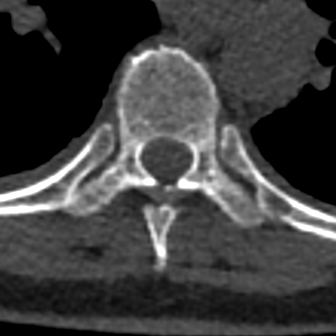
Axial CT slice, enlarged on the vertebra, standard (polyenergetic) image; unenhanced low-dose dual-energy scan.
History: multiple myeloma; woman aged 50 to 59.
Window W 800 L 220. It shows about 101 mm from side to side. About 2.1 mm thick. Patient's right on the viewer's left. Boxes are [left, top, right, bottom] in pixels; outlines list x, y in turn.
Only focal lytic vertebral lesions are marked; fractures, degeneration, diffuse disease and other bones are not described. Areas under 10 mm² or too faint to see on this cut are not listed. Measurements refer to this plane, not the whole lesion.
Region: thoracic spine.
The vertebra's cross-section is at [71, 48, 262, 224].
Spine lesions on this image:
No lytic lesion is recorded on this cut.